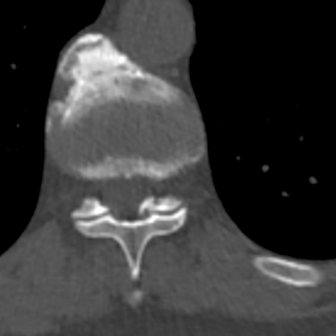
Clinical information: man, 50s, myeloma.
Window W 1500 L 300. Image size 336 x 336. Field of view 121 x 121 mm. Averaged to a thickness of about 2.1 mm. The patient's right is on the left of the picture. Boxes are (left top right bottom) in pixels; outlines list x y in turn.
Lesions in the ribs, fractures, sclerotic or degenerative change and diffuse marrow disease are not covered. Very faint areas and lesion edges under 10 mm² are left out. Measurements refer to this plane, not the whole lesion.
Transverse CT image centered on the spine, conventional image; unenhanced low-dose dual-energy scan.
Thoracic spine.
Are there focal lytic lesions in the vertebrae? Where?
No lytic lesion was outlined on this cut.